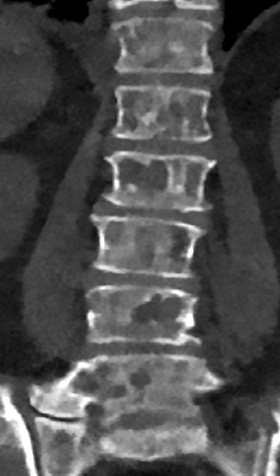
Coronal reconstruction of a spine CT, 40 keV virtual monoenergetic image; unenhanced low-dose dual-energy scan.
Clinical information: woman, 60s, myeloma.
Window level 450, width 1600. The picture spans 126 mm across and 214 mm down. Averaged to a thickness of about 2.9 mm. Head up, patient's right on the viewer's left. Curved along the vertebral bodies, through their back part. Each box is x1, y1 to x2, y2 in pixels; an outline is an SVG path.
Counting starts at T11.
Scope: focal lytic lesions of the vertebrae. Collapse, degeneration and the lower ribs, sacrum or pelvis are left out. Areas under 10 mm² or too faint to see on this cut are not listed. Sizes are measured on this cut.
Vertebrae in view: T11 to L5.
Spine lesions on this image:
1.5 x 0.7 cm osteolytic lesion, seen as 2 separate areas, of which the first was measured, outline M144 21H163L162 26L167 29L159 32L157 30L147 29L144 33L146 36L139 37L134 32L135 30L143 29L137 27L141 26Z and x1=119 y1=26 x2=135 y2=54. Osteolytic lesion, 1.6 x 1.2 cm, seen as 4 separate areas, of which the first was measured, x1=156 y1=103 x2=182 y2=136, x1=186 y1=95 x2=205 y2=134, x1=122 y1=91 x2=138 y2=108 and x1=124 y1=115 x2=137 y2=129. 2.4 x 1.6 cm osteolytic lesion, seen as 2 separate areas, of which the first was measured, outline M124 158L132 159L145 166L150 164L152 160H161L167 171L166 186L161 190L154 189L151 193L139 189L133 183H127L123 189L117 177L119 175L118 163Z and x1=185 y1=164 x2=202 y2=195. Osteolytic lesion, 1.7 x 0.9 cm, seen as 2 separate areas, of which the first was measured, x1=167 y1=226 x2=188 y2=260 and x1=141 y1=247 x2=153 y2=262. 2.5 x 1.8 cm osteolytic lesion, at x1=132 y1=294 x2=184 y2=334. Osteolytic lesion, 1.1 x 0.8 cm, seen as 4 separate areas, of which the first was measured, x1=75 y1=372 x2=99 y2=392, x1=129 y1=369 x2=151 y2=388, x1=111 y1=385 x2=125 y2=396 and x1=96 y1=365 x2=109 y2=378.
In all, six osteolytic lesions on this image.